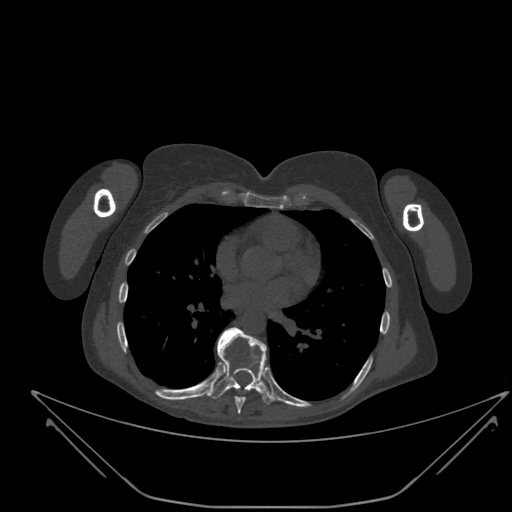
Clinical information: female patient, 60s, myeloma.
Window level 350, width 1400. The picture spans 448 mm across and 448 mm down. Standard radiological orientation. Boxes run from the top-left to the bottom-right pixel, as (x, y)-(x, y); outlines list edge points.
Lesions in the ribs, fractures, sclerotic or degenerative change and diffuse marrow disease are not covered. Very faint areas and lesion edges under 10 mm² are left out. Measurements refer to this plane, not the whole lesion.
Axial CT slice of the trunk, standard (polyenergetic) image; unenhanced low-dose dual-energy scan.
Region: thoracic spine.
Vertebra: (209, 328)-(272, 403).
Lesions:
Focal lytic lesion, 38 x 33 mm, outline (238, 337) (247, 341) (251, 351) (255, 346) (258, 346) (261, 352) (256, 375) (249, 367) (245, 366) (237, 367) (230, 375) (231, 364) (229, 360) (224, 357) (226, 353) (224, 351).